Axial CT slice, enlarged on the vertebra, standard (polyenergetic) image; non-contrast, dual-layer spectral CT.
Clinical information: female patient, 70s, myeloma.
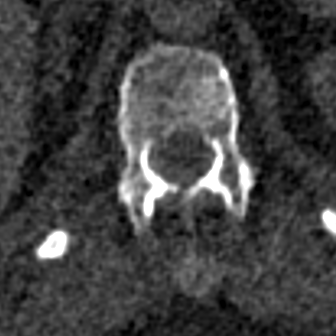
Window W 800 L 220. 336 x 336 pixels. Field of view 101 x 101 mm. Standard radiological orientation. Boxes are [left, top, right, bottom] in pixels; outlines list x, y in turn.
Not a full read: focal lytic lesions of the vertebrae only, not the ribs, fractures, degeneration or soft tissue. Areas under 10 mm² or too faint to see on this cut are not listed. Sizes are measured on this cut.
Region: thoracic spine.
The slice passes through T12.
T12 lies at [118, 47, 254, 230].
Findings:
Lytic lesion, 6 x 5 mm, at [209, 121, 228, 137].
In all, one lytic lesion on this image.